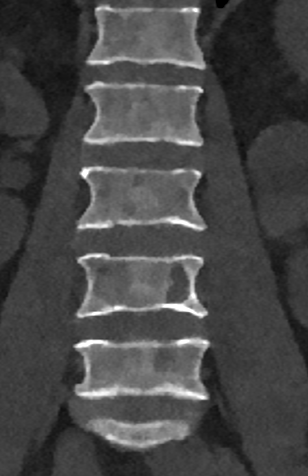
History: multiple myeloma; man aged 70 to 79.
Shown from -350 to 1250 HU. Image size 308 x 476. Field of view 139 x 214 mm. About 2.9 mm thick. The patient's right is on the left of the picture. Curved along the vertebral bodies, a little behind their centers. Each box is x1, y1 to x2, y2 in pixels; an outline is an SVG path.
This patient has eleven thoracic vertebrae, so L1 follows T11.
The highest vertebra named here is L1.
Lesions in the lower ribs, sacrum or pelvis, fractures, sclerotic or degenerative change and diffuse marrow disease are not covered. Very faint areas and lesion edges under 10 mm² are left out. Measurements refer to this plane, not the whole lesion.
Spine CT, coronal reformat, 40 keV virtual monoenergetic image; low-dose, no contrast.
Levels shown: L1 to L5.
Vertebrae:
L1: x1=89 y1=7 x2=203 y2=67
L2: x1=84 y1=83 x2=202 y2=144
L3: x1=77 y1=166 x2=204 y2=229
L4: x1=76 y1=254 x2=207 y2=317
L5: x1=75 y1=339 x2=209 y2=398
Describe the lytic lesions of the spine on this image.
1.8 x 1.0 cm lytic lesion, at x1=166 y1=264 x2=187 y2=301. 0.9 x 0.5 cm lytic lesion, at x1=154 y1=351 x2=167 y2=369.
In all, two lytic lesions on this image. The largest measures 1.8 x 1.0 cm.